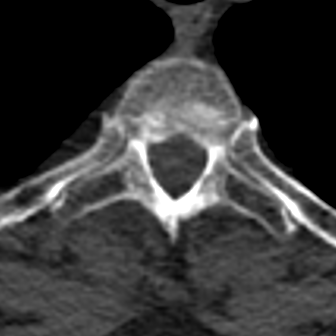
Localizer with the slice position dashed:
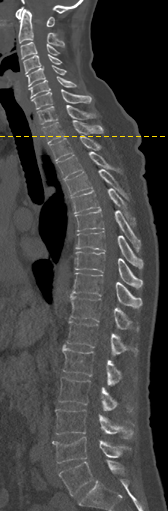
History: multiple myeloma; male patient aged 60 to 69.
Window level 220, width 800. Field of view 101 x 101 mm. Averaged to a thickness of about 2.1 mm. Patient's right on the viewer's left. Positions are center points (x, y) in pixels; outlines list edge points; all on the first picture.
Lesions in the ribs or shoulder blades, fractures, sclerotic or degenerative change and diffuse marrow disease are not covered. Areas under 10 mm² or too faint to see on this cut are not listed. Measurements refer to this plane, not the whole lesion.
First image: spine CT, axial close-up, conventional image; low-dose, no contrast.
The slice cuts parts of T2 and T3.
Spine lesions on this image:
- Focal osteolytic lesion, 8 mm, at center (110, 183).